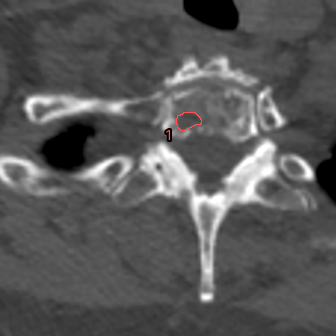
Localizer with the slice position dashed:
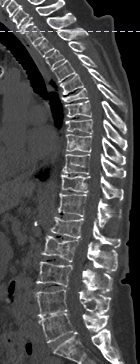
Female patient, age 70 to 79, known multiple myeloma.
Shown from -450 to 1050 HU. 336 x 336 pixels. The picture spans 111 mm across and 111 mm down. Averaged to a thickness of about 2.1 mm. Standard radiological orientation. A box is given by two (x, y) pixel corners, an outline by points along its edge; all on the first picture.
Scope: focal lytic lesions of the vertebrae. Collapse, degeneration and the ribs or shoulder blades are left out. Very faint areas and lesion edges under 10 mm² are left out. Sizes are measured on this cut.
Top picture: transverse CT image centered on the spine, standard (polyenergetic) image; unenhanced low-dose dual-energy scan.
Levels in the slice: C7, T1 and T2.
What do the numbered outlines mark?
1. 8 by 5 mm focal osteolytic lesion, at (177, 113)-(200, 129).